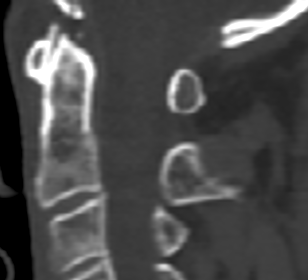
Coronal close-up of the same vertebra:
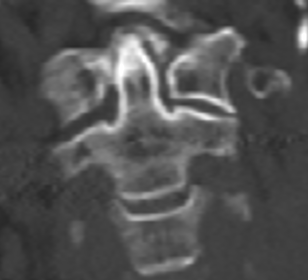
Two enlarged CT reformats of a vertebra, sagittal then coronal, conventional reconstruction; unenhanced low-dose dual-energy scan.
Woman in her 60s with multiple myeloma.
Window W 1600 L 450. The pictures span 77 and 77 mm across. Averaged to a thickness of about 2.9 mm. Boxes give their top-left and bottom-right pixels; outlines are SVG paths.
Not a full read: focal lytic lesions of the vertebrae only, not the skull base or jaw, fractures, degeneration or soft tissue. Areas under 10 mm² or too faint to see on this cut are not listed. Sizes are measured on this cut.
Region: cervical spine.
The pictures are centered on C2. Neighbors in view: C1, C3 and C4.
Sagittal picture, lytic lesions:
0.9 x 0.6 cm focal osteolytic lesion, at x1=50 y1=128 x2=74 y2=162.
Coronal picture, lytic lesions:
1.1 x 0.8 cm focal osteolytic lesion, outline M134 126L141 131L138 139L144 146L159 144L164 149L158 154L146 156L140 162L131 161L125 155L127 146L121 140Z.
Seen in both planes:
Sagittal x1=50 y1=128 x2=74 y2=162 matches coronal x1=121 y1=126 x2=164 y2=162; AP 6 mm, transverse 11 mm, craniocaudal 9 mm.